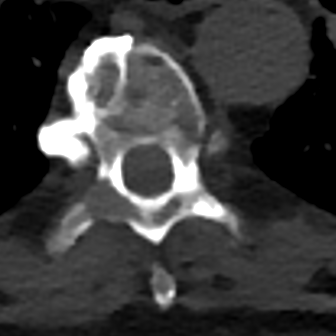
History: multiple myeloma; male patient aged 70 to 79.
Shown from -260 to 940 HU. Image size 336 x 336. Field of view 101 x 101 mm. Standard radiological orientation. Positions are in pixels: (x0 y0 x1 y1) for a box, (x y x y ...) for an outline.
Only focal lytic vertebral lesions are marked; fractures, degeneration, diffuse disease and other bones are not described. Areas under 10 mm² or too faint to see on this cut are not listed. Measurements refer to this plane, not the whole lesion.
Spine CT, axial close-up, 40 keV virtual monoenergetic image; unenhanced low-dose dual-energy scan.
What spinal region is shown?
The slice lies in the thoracic spine.
The vertebra's cross-section is at (49 37 237 247).
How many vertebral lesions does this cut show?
Five focal osteolytic lesions.
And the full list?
13 by 7 mm focal osteolytic lesion, outline (102 63 112 63 119 70 119 77 113 84 113 92 103 106 96 98 101 89 98 67).
8 by 5 mm focal osteolytic lesion, at (104 115 129 133).
7 by 6 mm focal osteolytic lesion, at (127 86 145 107).
6 by 3 mm focal osteolytic lesion, at (143 56 162 65).
12 by 7 mm focal osteolytic lesion, outline (187 105 191 107 197 125 199 140 196 143 187 140 185 132 173 123 173 119).